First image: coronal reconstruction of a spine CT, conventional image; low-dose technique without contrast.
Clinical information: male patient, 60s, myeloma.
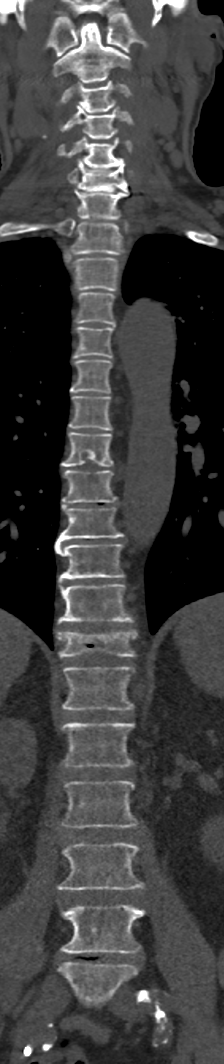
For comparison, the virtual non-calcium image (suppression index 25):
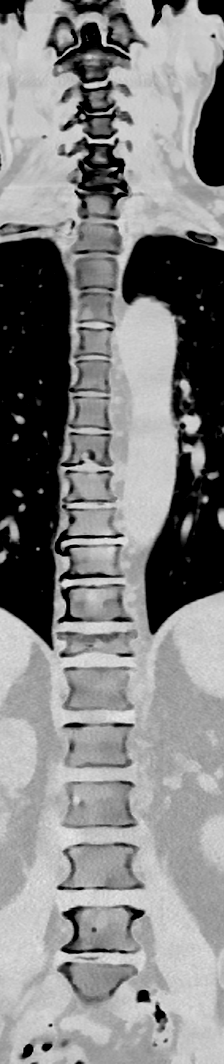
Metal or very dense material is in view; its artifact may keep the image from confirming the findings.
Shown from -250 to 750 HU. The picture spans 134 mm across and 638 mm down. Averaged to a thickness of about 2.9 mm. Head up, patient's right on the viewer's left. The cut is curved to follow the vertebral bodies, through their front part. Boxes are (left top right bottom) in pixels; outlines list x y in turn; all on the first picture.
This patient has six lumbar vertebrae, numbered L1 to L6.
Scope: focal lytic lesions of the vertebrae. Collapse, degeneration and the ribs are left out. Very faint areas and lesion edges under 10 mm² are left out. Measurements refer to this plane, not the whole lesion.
Levels shown: C1 to L6.
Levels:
C1: (48 13 137 56); C2: (54 22 129 82); C3: (61 81 129 112); C4: (62 107 132 138); C5: (59 138 131 167); C6: (68 161 127 191); C7: (75 191 127 219); T1: (71 223 123 254); T2: (74 258 117 290); T3: (76 293 115 324); T4: (74 327 112 356); T5: (70 360 111 392); T6: (68 397 111 429); T7: (62 433 112 465); T8: (62 471 116 507); T9: (55 508 122 546); T10: (55 545 123 580); T11: (58 585 132 622); T12: (57 631 137 656); L1: (62 667 134 709); L2: (62 723 134 766); L3: (62 782 137 827); L4: (59 843 142 889); L5: (61 906 144 952); L6: (59 963 133 1003)
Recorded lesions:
Focal lytic lesion, 11 x 6 mm, at (83 54 99 64). 6 x 3 mm focal lytic lesion, at (92 119 102 124). Focal lytic lesion, 14 x 10 mm, at (87 197 108 213). Focal lytic lesion, 8 x 4 mm, at (81 453 91 461). Focal lytic lesion, 8 x 6 mm, at (87 473 98 482). Focal lytic lesion, 7 x 6 mm, at (85 589 96 599). Focal lytic lesion, 9 x 4 mm, at (73 794 79 807).
Summary: seven focal lytic lesions. The largest measures 14 x 10 mm.